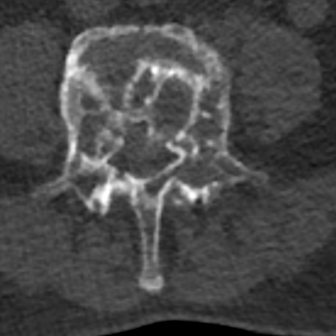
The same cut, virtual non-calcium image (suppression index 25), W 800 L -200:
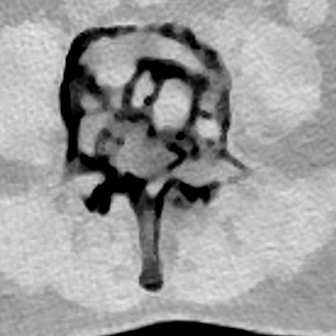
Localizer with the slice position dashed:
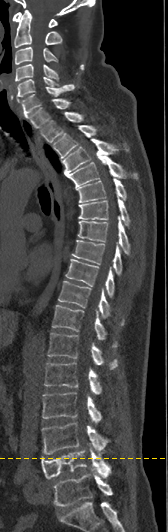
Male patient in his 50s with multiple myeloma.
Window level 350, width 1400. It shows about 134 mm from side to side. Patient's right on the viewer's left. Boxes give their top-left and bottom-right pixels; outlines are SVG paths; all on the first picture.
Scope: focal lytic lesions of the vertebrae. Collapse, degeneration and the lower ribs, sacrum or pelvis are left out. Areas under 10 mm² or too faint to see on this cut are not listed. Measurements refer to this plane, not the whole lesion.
Top picture: axial CT slice, enlarged on the vertebra, standard (polyenergetic) image; low-dose, no contrast.
Level: L4.
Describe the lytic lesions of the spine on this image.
[{"label": "lytic lesion", "size": "1.2 x 0.8 cm", "location": "x1=71 y1=174 x2=99 y2=194"},
{"label": "lytic lesion", "size": "1.6 x 0.9 cm", "location": "in 3 parts (size of the first), x1=78 y1=115 x2=104 y2=153, x1=124 y1=123 x2=145 y2=149 and x1=81 y1=96 x2=96 y2=108"},
{"label": "lytic lesion", "size": "1.4 x 0.6 cm", "location": "outline M145 74L148 75L153 88L143 101L135 107L133 100L137 84Z"},
{"label": "lytic lesion", "size": "2.7 x 0.9 cm", "location": "in 2 parts (size of the first), x1=171 y1=160 x2=238 y2=185 and x1=147 y1=176 x2=166 y2=192"},
{"label": "lytic lesion", "size": "1.1 x 0.7 cm", "location": "x1=195 y1=120 x2=220 y2=136"}]